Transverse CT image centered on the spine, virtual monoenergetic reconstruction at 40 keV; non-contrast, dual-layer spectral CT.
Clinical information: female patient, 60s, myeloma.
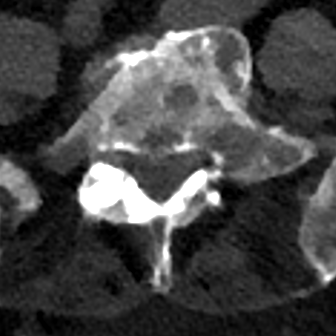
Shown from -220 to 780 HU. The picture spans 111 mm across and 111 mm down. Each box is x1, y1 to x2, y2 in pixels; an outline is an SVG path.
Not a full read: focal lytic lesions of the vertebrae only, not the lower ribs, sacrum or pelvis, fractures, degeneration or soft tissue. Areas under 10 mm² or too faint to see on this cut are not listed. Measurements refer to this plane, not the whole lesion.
The slice lies in the lumbar spine.
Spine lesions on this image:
12 mm focal lytic lesion, at x1=142 y1=131 x2=178 y2=146.
Summary: one focal lytic lesion.